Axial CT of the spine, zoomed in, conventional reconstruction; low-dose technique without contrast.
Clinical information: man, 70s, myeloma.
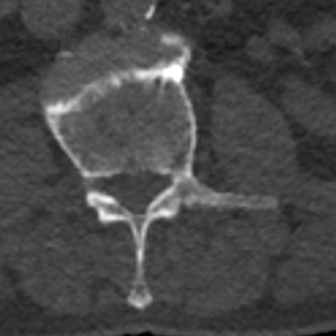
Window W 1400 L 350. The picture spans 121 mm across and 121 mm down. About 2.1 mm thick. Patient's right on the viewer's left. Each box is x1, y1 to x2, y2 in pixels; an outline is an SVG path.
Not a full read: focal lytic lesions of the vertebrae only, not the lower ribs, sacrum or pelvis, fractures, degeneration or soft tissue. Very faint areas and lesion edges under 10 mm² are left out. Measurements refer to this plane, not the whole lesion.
The slice lies in the lumbar spine.
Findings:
Osteolytic lesion, 8 mm, at x1=96 y1=114 x2=108 y2=135.
Summary: one osteolytic lesion.